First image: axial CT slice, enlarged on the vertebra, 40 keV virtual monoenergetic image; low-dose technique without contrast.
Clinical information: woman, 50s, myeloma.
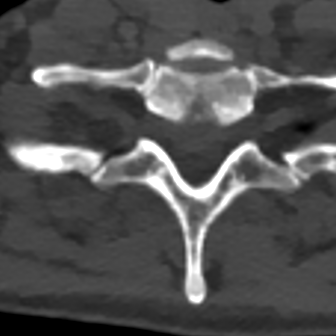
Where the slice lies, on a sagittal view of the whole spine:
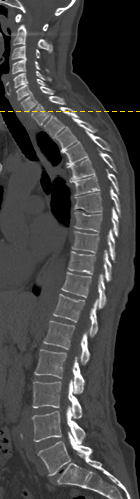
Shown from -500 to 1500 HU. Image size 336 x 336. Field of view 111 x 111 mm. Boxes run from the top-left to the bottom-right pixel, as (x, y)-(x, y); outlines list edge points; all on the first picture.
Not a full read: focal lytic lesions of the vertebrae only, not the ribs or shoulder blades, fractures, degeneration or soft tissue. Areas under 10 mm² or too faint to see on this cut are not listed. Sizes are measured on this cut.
Levels in the slice: C7, T1 and T2.
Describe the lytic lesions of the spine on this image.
[{"label": "lytic lesion", "size": "0.7 x 0.5 cm", "location": "(239, 161)-(260, 178)"}]